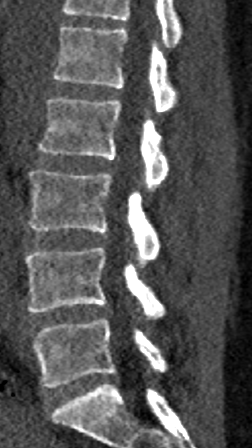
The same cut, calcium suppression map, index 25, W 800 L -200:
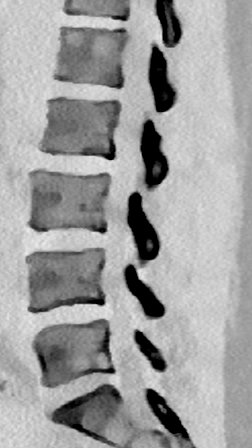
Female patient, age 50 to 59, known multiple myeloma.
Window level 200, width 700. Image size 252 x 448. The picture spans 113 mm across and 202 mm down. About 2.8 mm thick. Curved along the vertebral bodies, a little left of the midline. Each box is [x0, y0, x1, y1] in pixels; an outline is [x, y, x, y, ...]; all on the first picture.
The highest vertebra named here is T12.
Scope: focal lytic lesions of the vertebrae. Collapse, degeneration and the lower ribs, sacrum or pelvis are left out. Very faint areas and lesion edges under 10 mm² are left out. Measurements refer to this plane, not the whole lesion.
First image: sagittal reconstruction of a spine CT, standard (polyenergetic) image; low-dose technique without contrast.
Vertebrae in view: T12 to L5.
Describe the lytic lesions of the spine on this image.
[{"label": "focal osteolytic lesion", "size": "7 x 5 mm", "location": "[95, 354, 106, 367]"}]